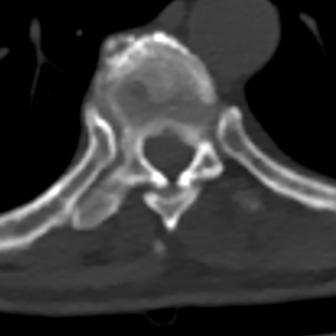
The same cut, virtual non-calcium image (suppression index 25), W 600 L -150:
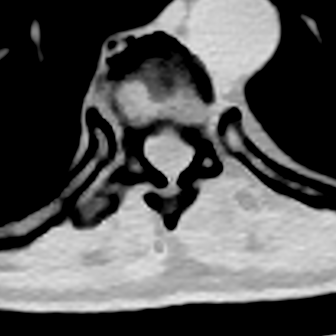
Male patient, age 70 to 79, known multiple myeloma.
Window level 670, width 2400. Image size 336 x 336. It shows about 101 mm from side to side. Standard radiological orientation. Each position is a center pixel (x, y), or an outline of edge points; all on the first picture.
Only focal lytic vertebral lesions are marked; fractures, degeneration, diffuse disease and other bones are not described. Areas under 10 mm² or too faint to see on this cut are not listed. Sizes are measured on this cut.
Top picture: axial CT of the spine, zoomed in, 40 keV virtual monoenergetic image; non-contrast, dual-layer spectral CT.
Thoracic spine.
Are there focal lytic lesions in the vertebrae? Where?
No lytic lesion is recorded on this cut.